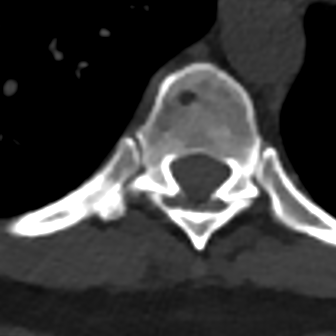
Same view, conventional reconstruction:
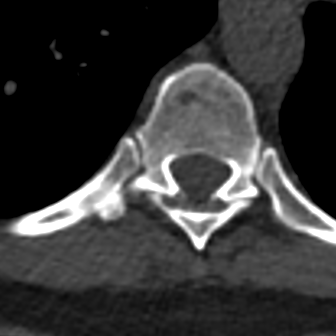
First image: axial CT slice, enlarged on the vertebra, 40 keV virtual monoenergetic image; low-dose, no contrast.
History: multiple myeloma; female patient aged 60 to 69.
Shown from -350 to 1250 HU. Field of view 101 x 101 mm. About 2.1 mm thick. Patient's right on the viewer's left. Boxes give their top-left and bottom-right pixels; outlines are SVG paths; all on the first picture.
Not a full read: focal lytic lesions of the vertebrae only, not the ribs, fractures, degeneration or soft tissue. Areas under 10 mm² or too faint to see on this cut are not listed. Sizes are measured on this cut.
The slice lies in the thoracic spine.
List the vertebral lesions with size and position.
7 x 5 mm focal lytic lesion, at x1=175 y1=90 x2=199 y2=105.